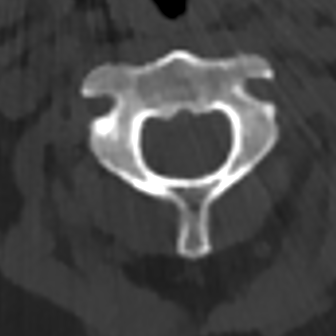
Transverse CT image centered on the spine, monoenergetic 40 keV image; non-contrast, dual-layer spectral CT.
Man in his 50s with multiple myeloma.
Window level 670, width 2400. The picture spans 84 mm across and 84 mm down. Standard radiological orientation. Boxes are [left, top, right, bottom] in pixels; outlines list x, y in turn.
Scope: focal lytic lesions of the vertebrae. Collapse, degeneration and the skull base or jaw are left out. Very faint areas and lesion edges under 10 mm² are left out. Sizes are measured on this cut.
Level: C2.
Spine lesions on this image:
No focal lytic lesion is marked on this image.